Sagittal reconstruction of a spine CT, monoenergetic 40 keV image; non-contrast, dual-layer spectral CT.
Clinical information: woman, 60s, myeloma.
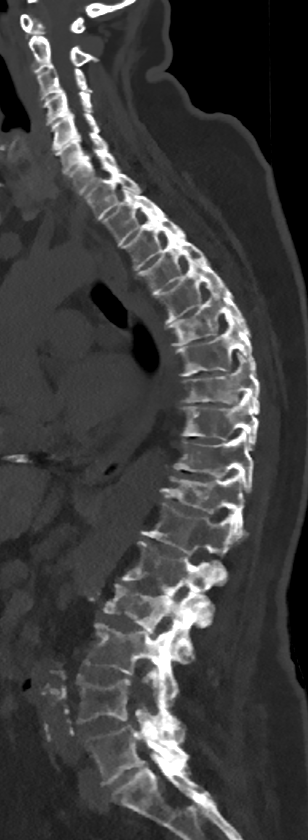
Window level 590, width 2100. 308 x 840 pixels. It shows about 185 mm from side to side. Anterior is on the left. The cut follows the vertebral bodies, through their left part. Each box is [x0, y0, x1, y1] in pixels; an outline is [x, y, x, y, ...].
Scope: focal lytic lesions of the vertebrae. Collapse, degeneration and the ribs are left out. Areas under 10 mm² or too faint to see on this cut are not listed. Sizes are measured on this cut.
Levels shown: C1 to L5.
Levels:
C1: [20, 14, 85, 33]
C2: [28, 36, 97, 72]
C3: [36, 66, 91, 99]
C4: [44, 89, 91, 124]
C5: [51, 113, 99, 149]
C6: [56, 132, 107, 173]
C7: [69, 152, 117, 193]
T1: [84, 170, 141, 219]
T2: [103, 188, 163, 244]
T3: [123, 211, 184, 269]
T4: [139, 235, 206, 293]
T5: [158, 261, 230, 322]
T6: [170, 289, 248, 345]
T7: [177, 319, 255, 375]
T8: [184, 355, 259, 413]
T9: [183, 393, 259, 445]
T10: [174, 432, 253, 490]
T11: [161, 476, 245, 536]
T12: [142, 504, 245, 584]
L1: [123, 542, 216, 627]
L2: [103, 585, 210, 663]
L3: [85, 624, 177, 705]
L4: [78, 669, 184, 739]
L5: [87, 715, 187, 782]
Lesions:
Focal lytic lesion, 6 x 3 mm, at [52, 100, 56, 109]. Focal lytic lesion, 13 x 8 mm, at [110, 214, 125, 235]. 10 x 9 mm focal lytic lesion, at [134, 241, 150, 256]. Focal lytic lesion, 12 x 8 mm, at [152, 268, 167, 283]. 10 x 8 mm focal lytic lesion, at [195, 318, 208, 333]. 12 x 9 mm focal lytic lesion, at [201, 348, 217, 366]. Focal lytic lesion, 11 x 5 mm, at [187, 380, 204, 388]. Focal lytic lesion, 14 x 8 mm, at [196, 411, 209, 433]. Focal lytic lesion, 13 x 9 mm, at [217, 414, 231, 435]. 14 x 8 mm focal lytic lesion, at [209, 448, 232, 463]. 18 x 10 mm focal lytic lesion, in 2 parts (size of the first), outline [217, 486, 225, 490, 230, 496, 227, 499, 222, 499, 213, 507, 203, 507, 202, 504, 209, 498, 210, 494, 213, 491, 212, 490] and [185, 495, 195, 499]. Focal lytic lesion, 21 x 15 mm, at [188, 521, 221, 546]. Focal lytic lesion, 7 x 4 mm, at [98, 695, 108, 701]. Focal lytic lesion, 6 x 3 mm, at [115, 745, 120, 752].
Summary: 14 focal lytic lesions. Largest: 21 x 15 mm.